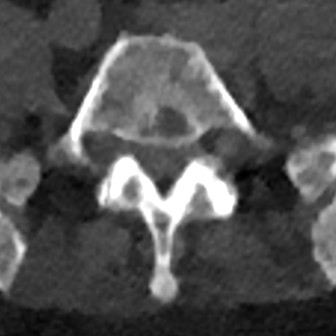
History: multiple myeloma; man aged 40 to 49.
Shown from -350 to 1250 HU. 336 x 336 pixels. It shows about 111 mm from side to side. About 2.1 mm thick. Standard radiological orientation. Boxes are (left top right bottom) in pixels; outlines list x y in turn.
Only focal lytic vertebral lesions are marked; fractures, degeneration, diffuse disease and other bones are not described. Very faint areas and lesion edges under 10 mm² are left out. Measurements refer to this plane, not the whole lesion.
Axial CT of the spine, zoomed in, 40 keV virtual monoenergetic image; low-dose, no contrast.
Region: lumbar spine.
Vertebra: (58 36 251 299).
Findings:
- Focal osteolytic lesion, 9 mm, at (102 96 124 114).
- Focal osteolytic lesion, 16 mm, at (140 107 189 136).